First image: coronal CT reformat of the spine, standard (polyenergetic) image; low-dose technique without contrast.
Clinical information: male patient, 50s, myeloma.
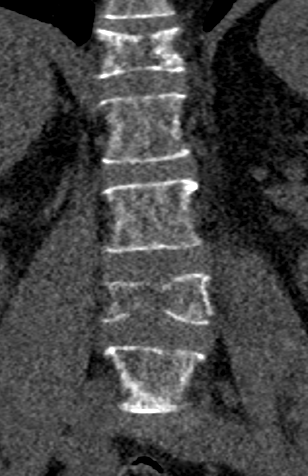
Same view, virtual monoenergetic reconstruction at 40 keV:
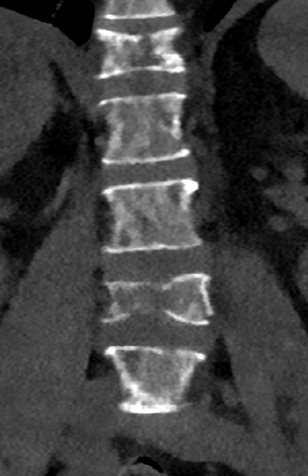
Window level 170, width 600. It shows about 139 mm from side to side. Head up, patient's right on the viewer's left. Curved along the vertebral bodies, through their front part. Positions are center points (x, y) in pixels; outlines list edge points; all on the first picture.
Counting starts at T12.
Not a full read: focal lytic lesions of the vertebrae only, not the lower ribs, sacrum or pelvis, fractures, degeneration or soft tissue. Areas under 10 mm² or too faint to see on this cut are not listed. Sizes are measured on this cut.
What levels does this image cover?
Levels shown: T12 to L5.
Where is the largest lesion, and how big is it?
44 x 16 mm focal osteolytic lesion, outline (177, 282) (183, 282) (185, 290) (189, 282) (196, 297) (200, 293) (201, 301) (206, 306) (206, 318) (199, 309) (199, 303) (194, 301) (188, 304) (188, 308) (182, 305) (180, 312) (177, 310) (174, 313) (170, 308) (165, 312) (161, 308) (153, 307) (148, 310) (142, 307) (140, 300) (133, 303) (133, 313) (128, 314) (120, 312) (113, 300) (118, 287) (130, 293) (134, 286) (145, 284) (162, 292) (171, 289) (173, 283); mean about 60 HU.
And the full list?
15 x 12 mm focal osteolytic lesion, at center (145, 53); mean about 60 HU.
13 x 4 mm focal osteolytic lesion, at center (162, 112).
16 x 9 mm focal osteolytic lesion, in 2 parts (size of the first), center (145, 227) and center (124, 237); mean about 80 HU.
9 x 5 mm focal osteolytic lesion, at center (172, 194).
44 x 16 mm focal osteolytic lesion, outline (177, 282) (183, 282) (185, 290) (189, 282) (196, 297) (200, 293) (201, 301) (206, 306) (206, 318) (199, 309) (199, 303) (194, 301) (188, 304) (188, 308) (182, 305) (180, 312) (177, 310) (174, 313) (170, 308) (165, 312) (161, 308) (153, 307) (148, 310) (142, 307) (140, 300) (133, 303) (133, 313) (128, 314) (120, 312) (113, 300) (118, 287) (130, 293) (134, 286) (145, 284) (162, 292) (171, 289) (173, 283); mean about 60 HU.
13 x 8 mm focal osteolytic lesion, at center (130, 363); mean about 40 HU.